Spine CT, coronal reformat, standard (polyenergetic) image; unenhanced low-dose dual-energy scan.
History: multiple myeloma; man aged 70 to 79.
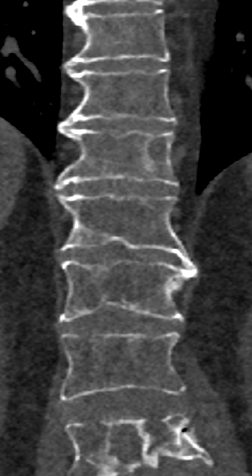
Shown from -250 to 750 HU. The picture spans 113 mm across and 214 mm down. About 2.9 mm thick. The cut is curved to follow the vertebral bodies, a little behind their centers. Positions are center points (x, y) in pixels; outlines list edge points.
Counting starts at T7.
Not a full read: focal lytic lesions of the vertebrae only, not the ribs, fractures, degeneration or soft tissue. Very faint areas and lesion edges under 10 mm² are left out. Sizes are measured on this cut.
Vertebrae in view: T7 to L2.
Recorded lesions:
- Lytic lesion, 8 by 4 mm, at center (110, 25).
- Lytic lesion, 13 by 7 mm, at center (155, 43).
- Lytic lesion, 6 by 4 mm, at center (95, 83).
- Lytic lesion, 9 by 6 mm, at center (117, 101).
- Lytic lesion, 11 by 8 mm, at center (157, 148).
- Lytic lesion, 15 by 10 mm, at center (120, 288).
- Lytic lesion, 7 by 4 mm, at center (88, 357).
- Lytic lesion, 16 by 13 mm, seen as 2 separate areas, of which the first was measured, center (90, 437) and center (88, 467).
- Lytic lesion, 18 by 14 mm, seen as 2 separate areas, of which the first was measured, center (125, 444) and center (158, 433).
- Lytic lesion, 5 by 3 mm, at center (175, 419).